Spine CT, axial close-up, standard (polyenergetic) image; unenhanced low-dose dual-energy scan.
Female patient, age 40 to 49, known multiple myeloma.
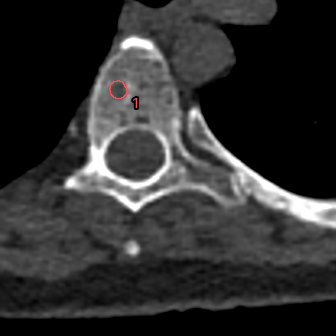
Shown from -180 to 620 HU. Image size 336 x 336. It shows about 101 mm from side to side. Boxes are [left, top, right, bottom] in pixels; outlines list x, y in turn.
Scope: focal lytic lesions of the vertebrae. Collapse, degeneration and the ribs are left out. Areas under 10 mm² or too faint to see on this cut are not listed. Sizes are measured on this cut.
The slice lies in the thoracic spine.
Level: T6.
T6 lies at [65, 39, 243, 209].
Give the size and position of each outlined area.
1. Lytic lesion, 0.5 x 0.4 cm, at [110, 81, 126, 97].